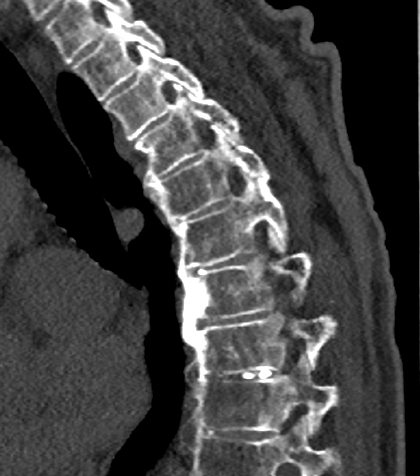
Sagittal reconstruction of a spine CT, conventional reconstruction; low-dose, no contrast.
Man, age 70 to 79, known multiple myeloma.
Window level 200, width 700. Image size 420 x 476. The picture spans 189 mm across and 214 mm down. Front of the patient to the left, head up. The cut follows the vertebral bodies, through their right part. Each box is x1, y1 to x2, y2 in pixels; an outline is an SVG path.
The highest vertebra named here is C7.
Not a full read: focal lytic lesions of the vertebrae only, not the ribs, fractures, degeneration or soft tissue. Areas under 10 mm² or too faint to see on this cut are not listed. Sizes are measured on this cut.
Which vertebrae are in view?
Levels shown: C7 to T10.
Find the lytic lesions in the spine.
Focal lytic lesion, partly visible, at x1=34 y1=0 x2=48 y2=11.
Focal lytic lesion, 6 mm, at x1=54 y1=25 x2=62 y2=35.
Focal lytic lesion, 5 mm, at x1=96 y1=62 x2=103 y2=72.
Focal lytic lesion, 8 mm, at x1=176 y1=125 x2=188 y2=141.
Focal lytic lesion, 10 mm, at x1=207 y1=162 x2=221 y2=182.
Focal lytic lesion, 14 mm, at x1=187 y1=222 x2=209 y2=251; about 50 HU inside.
Focal lytic lesion, 7 mm, at x1=217 y1=351 x2=227 y2=365.
Focal lytic lesion, partly visible, seen as 3 separate areas, outline M205 440H213L218 452L222 449V443H233L235 448L242 447L241 451L247 460L246 465L251 475H203L198 466L200 453L204 448L202 443Z, x1=204 y1=384 x2=244 y2=417 and x1=261 y1=385 x2=268 y2=401; about 20 HU inside.